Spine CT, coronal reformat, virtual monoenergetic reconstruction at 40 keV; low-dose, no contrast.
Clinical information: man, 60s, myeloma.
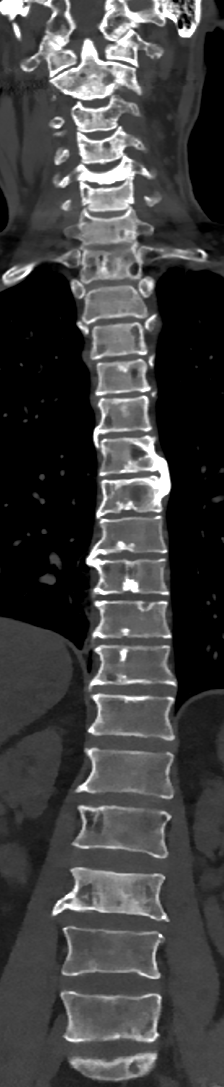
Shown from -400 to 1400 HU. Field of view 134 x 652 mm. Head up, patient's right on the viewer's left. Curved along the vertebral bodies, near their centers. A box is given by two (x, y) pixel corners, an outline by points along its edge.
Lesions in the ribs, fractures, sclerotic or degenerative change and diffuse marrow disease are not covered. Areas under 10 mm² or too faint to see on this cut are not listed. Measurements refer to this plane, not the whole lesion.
Vertebrae in view: C1 to L5.
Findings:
[{"label": "focal lytic lesion", "size": "6 x 4 mm", "location": "(104, 74)-(112, 81)"},
{"label": "focal lytic lesion", "size": "11 x 4 mm", "location": "(103, 108)-(118, 119)"},
{"label": "focal lytic lesion", "size": "5 x 4 mm", "location": "(103, 142)-(109, 148)"},
{"label": "focal lytic lesion", "size": "7 x 4 mm", "location": "(89, 258)-(95, 268)"},
{"label": "focal lytic lesion", "size": "7 x 5 mm", "location": "(130, 263)-(138, 274)"},
{"label": "focal lytic lesion", "size": "6 x 5 mm", "location": "(97, 345)-(105, 352)"},
{"label": "focal lytic lesion", "size": "11 x 5 mm", "location": "(131, 326)-(139, 343)"},
{"label": "focal lytic lesion", "size": "7 x 4 mm", "location": "(105, 415)-(111, 426)"},
{"label": "focal lytic lesion", "size": "7 x 3 mm", "location": "(105, 454)-(110, 465)"},
{"label": "focal lytic lesion", "size": "10 x 8 mm", "location": "(130, 445)-(145, 460)"},
{"label": "focal lytic lesion", "size": "10 x 8 mm", "location": "(130, 486)-(143, 501)"},
{"label": "focal lytic lesion", "size": "5 x 4 mm", "location": "(120, 566)-(127, 572)"},
{"label": "focal lytic lesion", "size": "7 x 4 mm", "location": "(106, 673)-(115, 680)"},
{"label": "focal lytic lesion", "size": "15 x 11 mm", "location": "(85, 812)-(102, 832)"},
{"label": "focal lytic lesion", "size": "13 x 9 mm", "location": "(77, 884)-(91, 905)"}]